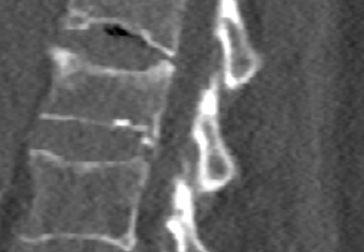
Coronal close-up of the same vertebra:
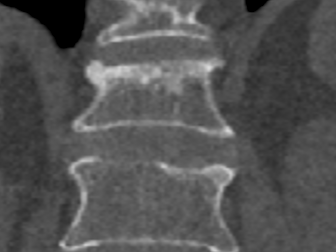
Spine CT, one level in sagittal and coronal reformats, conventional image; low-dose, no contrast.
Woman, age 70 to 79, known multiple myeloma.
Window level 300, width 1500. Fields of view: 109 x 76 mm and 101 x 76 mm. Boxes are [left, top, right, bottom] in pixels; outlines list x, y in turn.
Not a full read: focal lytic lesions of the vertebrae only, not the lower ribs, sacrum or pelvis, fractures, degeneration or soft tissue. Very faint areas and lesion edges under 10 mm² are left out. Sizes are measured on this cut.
The pictures show the thoracic and lumbar spine.
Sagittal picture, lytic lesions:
- Lytic lesion, 1.3 x 0.8 cm, outline [86, 87, 97, 99, 91, 106, 83, 107, 78, 114, 64, 114, 55, 105, 62, 90, 75, 94, 77, 90, 84, 92].
- Lytic lesion, 0.9 x 0.6 cm, outline [114, 206, 128, 209, 125, 231, 118, 235, 112, 233, 107, 224].
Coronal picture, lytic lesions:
- Lytic lesion, 1.4 x 0.9 cm, outline [196, 79, 203, 87, 201, 94, 207, 105, 209, 122, 205, 125, 185, 122, 177, 100, 178, 96, 184, 101, 186, 99, 189, 86].
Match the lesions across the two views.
The lesion at [55, 87, 97, 114] (sagittal) is the one at [177, 79, 209, 125] (coronal): 13 mm front to back, 10 mm side to side, 14 mm tall.